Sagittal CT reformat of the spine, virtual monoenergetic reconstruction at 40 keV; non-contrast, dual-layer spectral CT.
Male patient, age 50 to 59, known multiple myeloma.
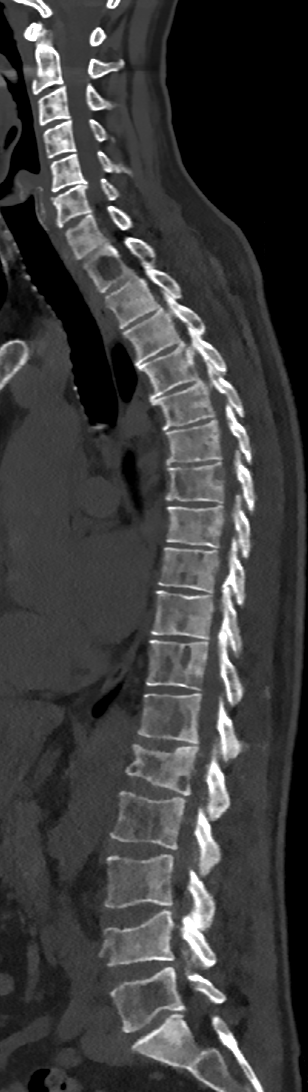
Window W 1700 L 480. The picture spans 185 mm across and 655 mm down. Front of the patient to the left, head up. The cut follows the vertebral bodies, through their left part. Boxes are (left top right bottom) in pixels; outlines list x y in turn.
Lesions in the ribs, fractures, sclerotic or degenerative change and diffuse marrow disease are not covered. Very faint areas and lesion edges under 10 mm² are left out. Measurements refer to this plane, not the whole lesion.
Levels shown: C1 to L5.
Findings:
5 x 4 mm osteolytic lesion, at (71 191 77 198).
16 x 13 mm osteolytic lesion, at (98 257 120 279).
14 x 11 mm osteolytic lesion, at (156 367 174 390).
13 x 6 mm osteolytic lesion, at (175 475 184 495).
7 x 4 mm osteolytic lesion, at (215 468 221 478).
7 x 5 mm osteolytic lesion, at (179 573 186 583).
5 x 3 mm osteolytic lesion, at (192 576 196 583).
10 x 7 mm osteolytic lesion, at (176 619 187 631).
17 x 8 mm osteolytic lesion, in 2 parts (size of the first), (153 656 172 681) and (180 646 189 667).
6 x 3 mm osteolytic lesion, at (175 677 184 682).
21 x 12 mm osteolytic lesion, outline (176 701 178 701 178 710 183 714 184 726 178 732 177 735 172 735 170 733 163 732 162 727 165 723 170 721 171 712).
16 x 12 mm osteolytic lesion, at (141 754 161 775).
9 x 6 mm osteolytic lesion, at (178 776 187 790).
16 x 6 mm osteolytic lesion, in 4 parts (size of the first), (135 829 161 838), (124 800 137 817), (153 816 159 828) and (139 818 147 824).
7 x 6 mm osteolytic lesion, at (111 861 121 871).
7 x 5 mm osteolytic lesion, at (161 883 169 892).
18 x 8 mm osteolytic lesion, at (104 934 121 957).
21 x 17 mm osteolytic lesion, at (139 981 167 1013).